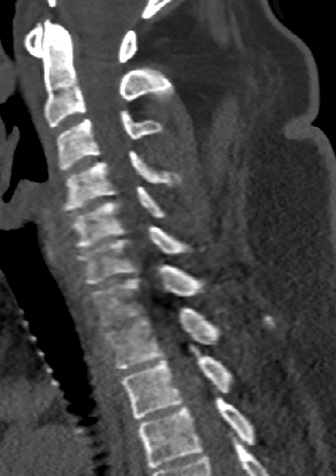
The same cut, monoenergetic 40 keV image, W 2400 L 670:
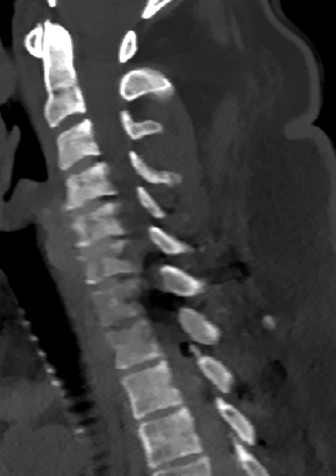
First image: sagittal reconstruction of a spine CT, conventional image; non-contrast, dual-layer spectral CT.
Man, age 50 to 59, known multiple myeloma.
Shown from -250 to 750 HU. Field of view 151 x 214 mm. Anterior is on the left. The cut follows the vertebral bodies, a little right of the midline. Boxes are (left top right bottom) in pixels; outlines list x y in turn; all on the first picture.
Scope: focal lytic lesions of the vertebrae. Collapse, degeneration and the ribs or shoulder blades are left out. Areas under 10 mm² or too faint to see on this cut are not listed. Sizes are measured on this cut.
The image shows C1 to T4.
Recorded lesions:
- 4 x 3 mm focal osteolytic lesion, at (87 220 96 226).
- 8 x 4 mm focal osteolytic lesion, at (153 446 169 458).